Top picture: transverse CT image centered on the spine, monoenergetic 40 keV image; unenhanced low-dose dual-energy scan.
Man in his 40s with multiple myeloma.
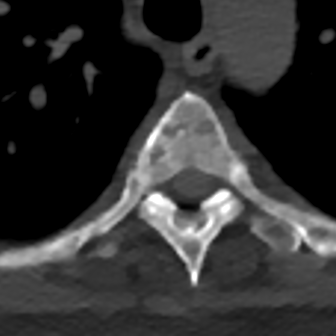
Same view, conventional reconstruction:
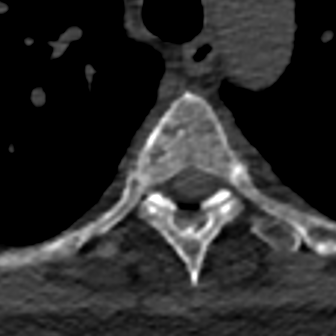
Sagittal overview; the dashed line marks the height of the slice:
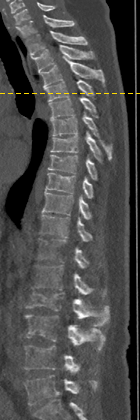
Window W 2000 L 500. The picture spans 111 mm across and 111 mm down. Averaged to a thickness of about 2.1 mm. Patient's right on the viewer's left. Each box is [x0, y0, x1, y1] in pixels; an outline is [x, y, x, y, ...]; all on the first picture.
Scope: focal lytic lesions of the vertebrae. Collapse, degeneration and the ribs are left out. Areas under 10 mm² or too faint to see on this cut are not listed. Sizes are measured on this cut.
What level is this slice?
Levels in the slice: T4 and T5.
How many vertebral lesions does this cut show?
Three focal osteolytic lesions.
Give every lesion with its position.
6 by 3 mm focal osteolytic lesion, at [150, 148, 164, 164].
8 by 3 mm focal osteolytic lesion, at [163, 124, 187, 135].
6 by 4 mm focal osteolytic lesion, at [198, 121, 214, 134].